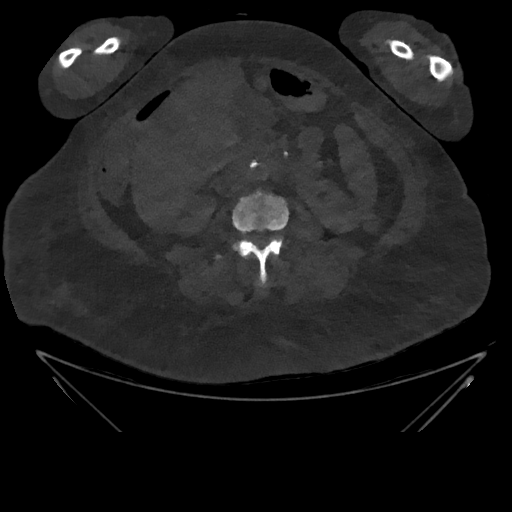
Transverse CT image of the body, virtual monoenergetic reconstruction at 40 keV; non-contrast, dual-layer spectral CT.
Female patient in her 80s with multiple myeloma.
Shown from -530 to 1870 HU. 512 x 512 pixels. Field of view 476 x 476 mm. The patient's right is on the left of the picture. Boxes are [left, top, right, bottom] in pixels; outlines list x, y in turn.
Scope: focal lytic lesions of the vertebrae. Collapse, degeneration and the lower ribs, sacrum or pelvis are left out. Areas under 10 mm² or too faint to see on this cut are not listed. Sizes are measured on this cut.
The slice lies in the lumbar spine.
The vertebra's cross-section is at [216, 193, 288, 281].
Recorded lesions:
No focal lytic lesion is marked on this image.